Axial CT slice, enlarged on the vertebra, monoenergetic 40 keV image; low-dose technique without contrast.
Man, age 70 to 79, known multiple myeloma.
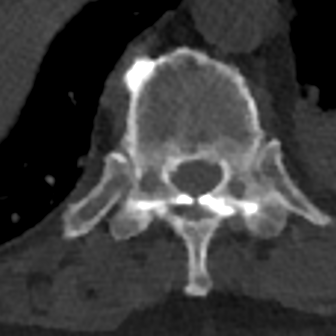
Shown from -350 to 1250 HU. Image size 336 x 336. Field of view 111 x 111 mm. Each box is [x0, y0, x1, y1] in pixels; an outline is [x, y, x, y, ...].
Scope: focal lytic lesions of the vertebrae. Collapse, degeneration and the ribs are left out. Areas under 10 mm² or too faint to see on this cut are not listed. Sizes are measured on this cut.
Thoracic spine.
Vertebra: [112, 47, 286, 238].
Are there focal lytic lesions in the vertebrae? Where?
Osteolytic lesion, 7 x 5 mm, at [142, 171, 158, 191]. Osteolytic lesion, 6 x 5 mm, at [230, 180, 244, 197].
In all, two osteolytic lesions on this image.